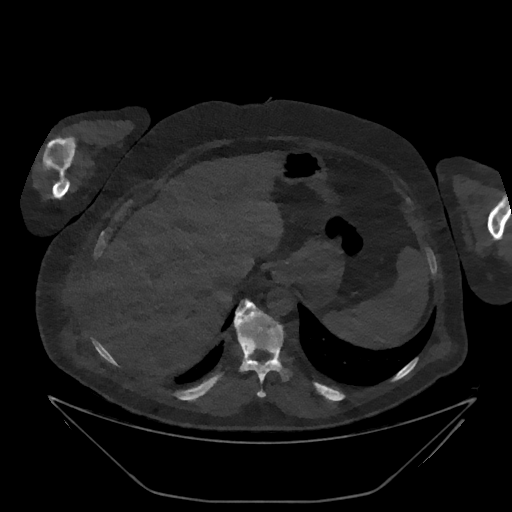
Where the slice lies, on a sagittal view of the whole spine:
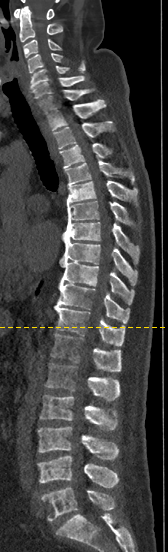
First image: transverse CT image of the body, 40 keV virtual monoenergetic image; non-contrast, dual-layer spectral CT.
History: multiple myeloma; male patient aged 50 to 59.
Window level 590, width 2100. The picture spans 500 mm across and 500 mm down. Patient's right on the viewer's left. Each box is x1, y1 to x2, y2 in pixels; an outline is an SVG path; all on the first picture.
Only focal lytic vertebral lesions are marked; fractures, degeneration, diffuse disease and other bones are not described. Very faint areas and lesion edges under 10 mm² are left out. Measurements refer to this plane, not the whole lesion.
This is T11.
The vertebra's cross-section is at x1=234 y1=300 x2=290 y2=396.
Findings:
No lytic lesion was outlined on this cut.